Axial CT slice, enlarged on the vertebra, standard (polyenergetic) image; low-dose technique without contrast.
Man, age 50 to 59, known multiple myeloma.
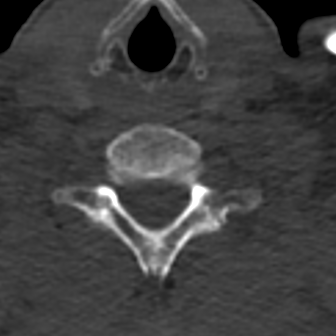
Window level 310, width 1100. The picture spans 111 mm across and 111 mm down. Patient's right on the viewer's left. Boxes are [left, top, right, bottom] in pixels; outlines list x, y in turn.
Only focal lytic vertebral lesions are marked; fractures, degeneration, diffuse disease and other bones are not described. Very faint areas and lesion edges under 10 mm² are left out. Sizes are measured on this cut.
Cervical spine.
Levels in the slice: C6 and C7.
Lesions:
No focal lytic lesion is marked on this image.